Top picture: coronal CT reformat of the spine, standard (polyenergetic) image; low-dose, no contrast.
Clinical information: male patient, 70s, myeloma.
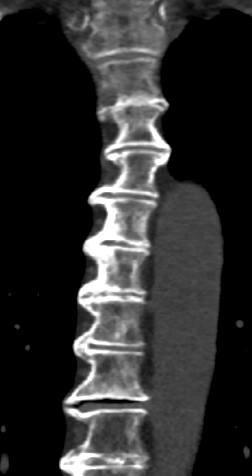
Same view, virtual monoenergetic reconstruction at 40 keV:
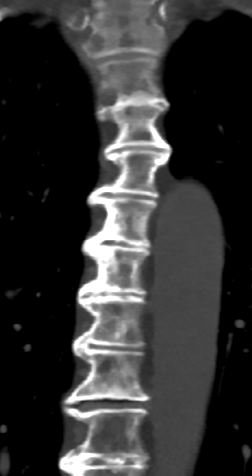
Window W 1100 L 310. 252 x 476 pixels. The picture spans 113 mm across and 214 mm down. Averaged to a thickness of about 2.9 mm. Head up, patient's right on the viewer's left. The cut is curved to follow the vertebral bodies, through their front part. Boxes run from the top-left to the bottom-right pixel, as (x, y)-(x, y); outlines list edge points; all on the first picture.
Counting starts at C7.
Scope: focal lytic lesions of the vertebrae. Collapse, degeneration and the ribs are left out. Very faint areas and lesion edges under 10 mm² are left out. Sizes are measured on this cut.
The image shows C7 to T10.
Spine lesions on this image:
[{"label": "osteolytic lesion", "size": "7 x 6 mm", "location": "(92, 34)-(104, 49)"},
{"label": "osteolytic lesion", "size": "8 x 5 mm", "location": "(118, 15)-(135, 26)"},
{"label": "osteolytic lesion", "size": "7 x 6 mm", "location": "(120, 33)-(134, 46)"},
{"label": "osteolytic lesion", "size": "9 x 7 mm", "location": "(100, 89)-(117, 105)"},
{"label": "osteolytic lesion", "size": "8 x 3 mm", "location": "(133, 133)-(149, 139)"},
{"label": "osteolytic lesion", "size": "9 x 7 mm", "location": "(129, 155)-(143, 172)"},
{"label": "osteolytic lesion", "size": "12 x 7 mm", "location": "(118, 262)-(132, 287)"},
{"label": "osteolytic lesion", "size": "7 x 4 mm", "location": "(105, 304)-(120, 313)"},
{"label": "osteolytic lesion", "size": "9 x 6 mm", "location": "(98, 356)-(117, 371)"},
{"label": "osteolytic lesion", "size": "20 x 16 mm", "location": "(92, 416)-(128, 450)"}]